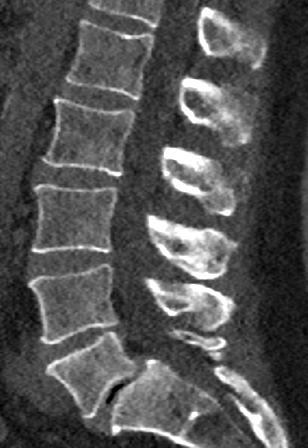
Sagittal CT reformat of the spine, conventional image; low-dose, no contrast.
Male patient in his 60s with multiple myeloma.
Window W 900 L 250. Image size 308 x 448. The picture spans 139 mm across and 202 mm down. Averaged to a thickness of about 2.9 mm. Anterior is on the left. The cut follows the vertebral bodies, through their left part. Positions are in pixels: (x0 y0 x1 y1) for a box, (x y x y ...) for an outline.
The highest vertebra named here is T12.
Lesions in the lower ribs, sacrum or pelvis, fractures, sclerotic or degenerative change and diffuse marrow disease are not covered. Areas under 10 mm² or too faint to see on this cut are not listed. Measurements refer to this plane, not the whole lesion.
Vertebrae in view: T12 to L5.
Spine lesions on this image:
8 by 6 mm osteolytic lesion, at (110 129 122 145).
Total: one osteolytic lesion.